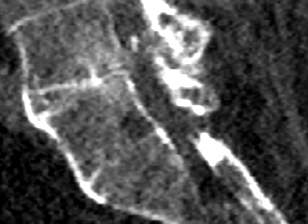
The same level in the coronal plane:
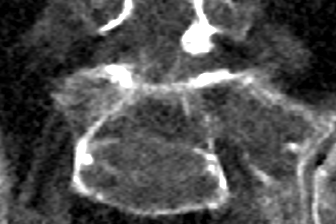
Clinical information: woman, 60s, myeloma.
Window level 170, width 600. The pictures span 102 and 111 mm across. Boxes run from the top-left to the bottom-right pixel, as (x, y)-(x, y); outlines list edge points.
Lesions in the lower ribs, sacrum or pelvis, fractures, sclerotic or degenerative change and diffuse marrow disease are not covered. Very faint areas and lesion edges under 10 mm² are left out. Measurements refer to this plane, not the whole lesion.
Sagittal and coronal CT close-ups of one vertebra, conventional reconstruction; low-dose, no contrast.
The pictures show the lumbar spine.
Centered on L5. Neighbors in view: L4.
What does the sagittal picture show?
| Label | Size on this cut | Position |
|---|---|---|
| lytic lesion | 19 x 12 mm | seen as 2 separate areas, of which the first was measured, (23, 16)-(65, 73) and (63, 2)-(99, 33) |
| lytic lesion | 10 x 8 mm | (120, 110)-(151, 137) |
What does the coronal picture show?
| Finding | Size | Location |
|---|---|---|
| lytic lesion | 21 x 10 mm | (137, 101)-(199, 138) |
| lytic lesion | 9 x 6 mm | (206, 87)-(231, 105) |
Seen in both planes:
Sagittal (120, 110)-(151, 137) matches coronal (137, 101)-(199, 138); AP 10 mm, transverse 21 mm, craniocaudal 12 mm.